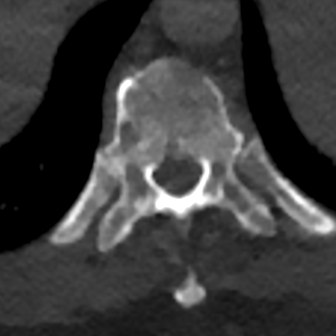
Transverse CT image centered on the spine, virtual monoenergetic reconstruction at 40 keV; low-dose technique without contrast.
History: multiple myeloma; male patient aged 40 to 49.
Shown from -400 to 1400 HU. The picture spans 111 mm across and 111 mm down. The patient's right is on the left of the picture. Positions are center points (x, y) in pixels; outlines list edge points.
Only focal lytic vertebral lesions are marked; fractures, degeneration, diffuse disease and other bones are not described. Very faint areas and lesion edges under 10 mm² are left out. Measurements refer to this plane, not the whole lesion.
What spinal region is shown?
Thoracic spine.
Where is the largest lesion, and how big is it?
Osteolytic lesion, 19 mm, outline (213, 163) (224, 165) (226, 179) (237, 188) (240, 196) (248, 204) (243, 211) (231, 198) (227, 197) (223, 189) (223, 181) (219, 177) (212, 176).
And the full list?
- Osteolytic lesion, 10 mm, at center (130, 136).
- Osteolytic lesion, 11 mm, at center (136, 180).
- Osteolytic lesion, 12 mm, at center (187, 72).
- Osteolytic lesion, 19 mm, outline (213, 163) (224, 165) (226, 179) (237, 188) (240, 196) (248, 204) (243, 211) (231, 198) (227, 197) (223, 189) (223, 181) (219, 177) (212, 176).